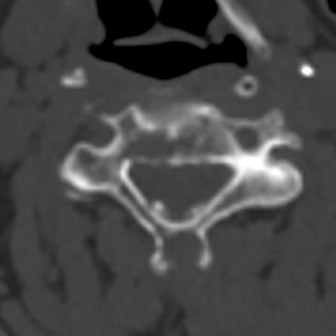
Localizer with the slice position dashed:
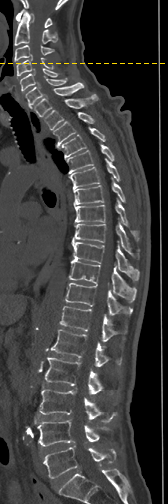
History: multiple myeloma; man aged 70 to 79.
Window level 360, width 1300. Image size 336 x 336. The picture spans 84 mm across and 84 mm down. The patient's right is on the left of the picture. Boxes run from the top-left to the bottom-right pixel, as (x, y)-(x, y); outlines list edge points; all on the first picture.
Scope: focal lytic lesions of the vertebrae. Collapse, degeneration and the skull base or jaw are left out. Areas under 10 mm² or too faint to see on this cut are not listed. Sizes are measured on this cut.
Top picture: spine CT, axial close-up, conventional reconstruction; low-dose technique without contrast.
Level: C4.
The vertebra's cross-section is at (61, 103)-(301, 272).
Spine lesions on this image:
Osteolytic lesion, 1.7 x 0.6 cm, at (125, 133)-(192, 158).